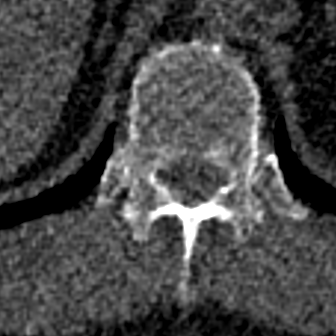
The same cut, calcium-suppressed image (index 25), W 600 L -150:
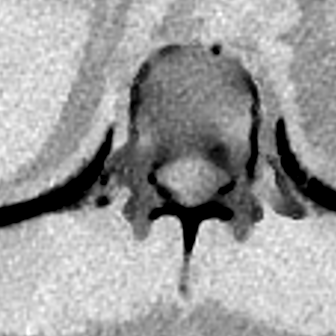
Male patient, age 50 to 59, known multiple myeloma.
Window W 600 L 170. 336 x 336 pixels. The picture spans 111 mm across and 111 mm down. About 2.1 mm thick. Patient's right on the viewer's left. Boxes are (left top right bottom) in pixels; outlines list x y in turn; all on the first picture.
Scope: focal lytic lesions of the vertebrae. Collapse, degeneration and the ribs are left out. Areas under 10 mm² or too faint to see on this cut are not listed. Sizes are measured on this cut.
First image: axial CT slice, enlarged on the vertebra, standard (polyenergetic) image; unenhanced low-dose dual-energy scan.
Thoracic spine.
Vertebra: (121 40 262 290).
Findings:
No focal lytic lesion is marked on this image.